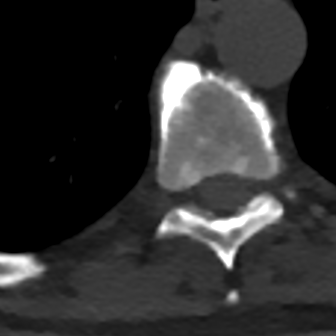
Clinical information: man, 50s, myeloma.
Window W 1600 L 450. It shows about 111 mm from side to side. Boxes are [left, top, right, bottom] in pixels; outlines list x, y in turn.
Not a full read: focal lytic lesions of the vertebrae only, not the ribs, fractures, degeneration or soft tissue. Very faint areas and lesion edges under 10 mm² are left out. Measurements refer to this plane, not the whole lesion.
Transverse CT image centered on the spine, virtual monoenergetic reconstruction at 40 keV; unenhanced low-dose dual-energy scan.
Thoracic spine.
Spine lesions on this image:
No lytic lesion is recorded on this cut.